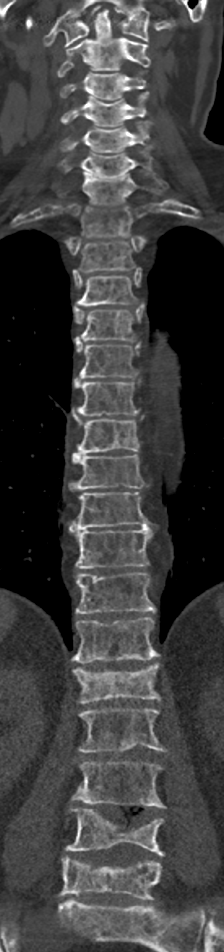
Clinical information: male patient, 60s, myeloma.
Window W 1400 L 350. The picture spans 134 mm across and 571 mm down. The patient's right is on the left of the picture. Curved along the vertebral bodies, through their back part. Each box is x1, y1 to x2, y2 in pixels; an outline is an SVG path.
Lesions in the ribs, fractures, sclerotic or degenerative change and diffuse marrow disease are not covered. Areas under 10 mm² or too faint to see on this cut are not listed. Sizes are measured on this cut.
Coronal CT reformat of the spine, conventional image; low-dose, no contrast.
The image shows C1 to L5.
Levels:
C1: x1=42 y1=8 x2=174 y2=46; C2: x1=57 y1=10 x2=150 y2=76; C3: x1=60 y1=71 x2=147 y2=99; C4: x1=61 y1=92 x2=148 y2=126; C5: x1=60 y1=122 x2=150 y2=152; C6: x1=58 y1=146 x2=153 y2=179; C7: x1=54 y1=168 x2=168 y2=205; T1: x1=81 y1=206 x2=132 y2=237; T2: x1=79 y1=240 x2=134 y2=272; T3: x1=78 y1=275 x2=137 y2=306; T4: x1=81 y1=309 x2=135 y2=341; T5: x1=79 y1=345 x2=135 y2=378; T6: x1=78 y1=381 x2=138 y2=415; T7: x1=78 y1=419 x2=139 y2=454; T8: x1=76 y1=455 x2=143 y2=489; T9: x1=73 y1=492 x2=150 y2=529; T10: x1=76 y1=528 x2=152 y2=567; T11: x1=76 y1=573 x2=155 y2=613; T12: x1=72 y1=617 x2=158 y2=663; L1: x1=73 y1=664 x2=160 y2=703; L2: x1=79 y1=709 x2=164 y2=751; L3: x1=72 y1=762 x2=164 y2=807; L4: x1=66 y1=808 x2=163 y2=855; L5: x1=60 y1=858 x2=161 y2=899
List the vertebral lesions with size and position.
Osteolytic lesion, 6 by 3 mm, at x1=89 y1=134 x2=98 y2=138.
Osteolytic lesion, 6 by 3 mm, at x1=116 y1=212 x2=124 y2=216.
Osteolytic lesion, 4 by 4 mm, at x1=115 y1=280 x2=121 y2=286.
Osteolytic lesion, 8 by 5 mm, at x1=102 y1=327 x2=114 y2=335.
Osteolytic lesion, 8 by 5 mm, at x1=89 y1=360 x2=98 y2=371.
Osteolytic lesion, 6 by 3 mm, at x1=108 y1=386 x2=113 y2=394.
Osteolytic lesion, 11 by 7 mm, seen as 2 separate areas, of which the first was measured, x1=104 y1=425 x2=115 y2=442 and x1=96 y1=442 x2=103 y2=446.
Osteolytic lesion, 14 by 11 mm, at x1=88 y1=460 x2=111 y2=478.
Osteolytic lesion, 7 by 4 mm, at x1=128 y1=496 x2=135 y2=505.
Osteolytic lesion, 10 by 4 mm, at x1=136 y1=532 x2=142 y2=547.
Osteolytic lesion, 7 by 5 mm, at x1=124 y1=583 x2=132 y2=594.
Osteolytic lesion, 9 by 5 mm, at x1=109 y1=644 x2=118 y2=655.
Osteolytic lesion, 10 by 6 mm, at x1=136 y1=635 x2=147 y2=650.
Osteolytic lesion, 19 by 10 mm, seen as 2 separate areas, of which the first was measured, outline M110 768H120L121 776L124 780V783L127 784V790L125 789L121 793L120 798L119 795L115 799L114 787L117 785V777L114 775H108Z and x1=136 y1=765 x2=150 y2=788.
Osteolytic lesion, 13 by 6 mm, at x1=81 y1=825 x2=91 y2=846.